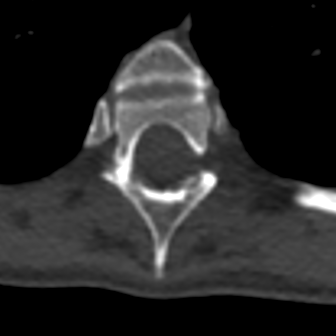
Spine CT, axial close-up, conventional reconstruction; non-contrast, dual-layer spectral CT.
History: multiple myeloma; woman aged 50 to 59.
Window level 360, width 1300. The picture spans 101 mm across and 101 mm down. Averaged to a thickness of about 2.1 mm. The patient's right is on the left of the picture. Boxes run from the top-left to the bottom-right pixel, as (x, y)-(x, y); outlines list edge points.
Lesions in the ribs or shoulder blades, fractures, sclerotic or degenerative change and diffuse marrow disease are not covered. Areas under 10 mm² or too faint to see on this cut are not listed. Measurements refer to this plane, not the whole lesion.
The slice lies in the thoracic spine.
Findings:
No lytic lesion is recorded on this cut.